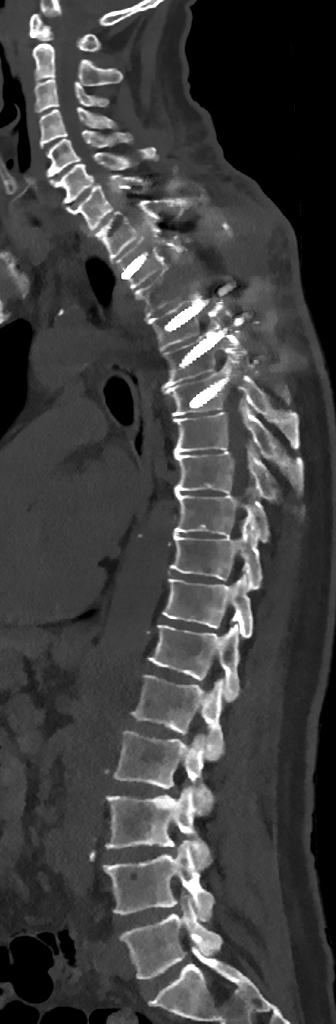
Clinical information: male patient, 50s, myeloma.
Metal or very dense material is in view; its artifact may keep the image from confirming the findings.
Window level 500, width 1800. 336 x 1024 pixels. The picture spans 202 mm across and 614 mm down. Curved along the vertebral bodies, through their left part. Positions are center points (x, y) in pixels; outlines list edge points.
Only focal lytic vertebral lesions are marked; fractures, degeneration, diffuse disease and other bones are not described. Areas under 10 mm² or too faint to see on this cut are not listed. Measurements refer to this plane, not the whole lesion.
Spine CT, sagittal reformat, 40 keV virtual monoenergetic image; low-dose, no contrast.
Levels shown: C1 to L5.
Recorded lesions:
- Focal lytic lesion, 4 x 3 mm, at center (55, 154).
- Focal lytic lesion, 6 x 4 mm, at center (226, 655).
- Focal lytic lesion, 5 x 4 mm, at center (133, 876).